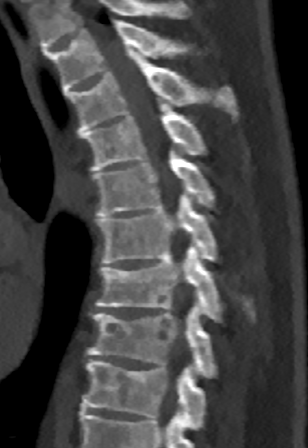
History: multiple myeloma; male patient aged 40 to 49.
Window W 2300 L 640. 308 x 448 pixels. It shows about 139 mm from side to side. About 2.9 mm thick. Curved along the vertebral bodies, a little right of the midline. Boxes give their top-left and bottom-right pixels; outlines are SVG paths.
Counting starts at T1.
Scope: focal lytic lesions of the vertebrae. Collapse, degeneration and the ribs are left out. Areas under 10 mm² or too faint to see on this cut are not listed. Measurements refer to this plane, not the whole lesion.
Spine CT, sagittal reformat, 40 keV virtual monoenergetic image; low-dose technique without contrast.
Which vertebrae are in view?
The image shows T1 to T10.
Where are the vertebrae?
T1: x1=30 y1=0 x2=189 y2=46; T2: x1=45 y1=20 x2=180 y2=91; T3: x1=67 y1=51 x2=235 y2=132; T4: x1=81 y1=105 x2=204 y2=169; T5: x1=93 y1=158 x2=215 y2=215; T6: x1=99 y1=194 x2=254 y2=316; T7: x1=97 y1=247 x2=222 y2=322; T8: x1=88 y1=308 x2=215 y2=377; T9: x1=82 y1=361 x2=204 y2=429; T10: x1=80 y1=413 x2=194 y2=447
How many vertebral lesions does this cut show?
Five osteolytic lesions.
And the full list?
Osteolytic lesion, 5 x 4 mm, at x1=106 y1=148 x2=114 y2=157.
Osteolytic lesion, 4 x 3 mm, at x1=112 y1=228 x2=118 y2=237.
Osteolytic lesion, 4 x 3 mm, at x1=158 y1=331 x2=165 y2=339.
Osteolytic lesion, 6 x 4 mm, at x1=97 y1=371 x2=107 y2=383.
Osteolytic lesion, 15 x 6 mm, at x1=117 y1=372 x2=130 y2=404.